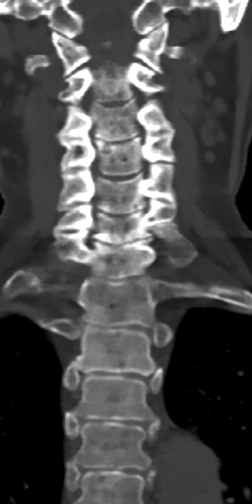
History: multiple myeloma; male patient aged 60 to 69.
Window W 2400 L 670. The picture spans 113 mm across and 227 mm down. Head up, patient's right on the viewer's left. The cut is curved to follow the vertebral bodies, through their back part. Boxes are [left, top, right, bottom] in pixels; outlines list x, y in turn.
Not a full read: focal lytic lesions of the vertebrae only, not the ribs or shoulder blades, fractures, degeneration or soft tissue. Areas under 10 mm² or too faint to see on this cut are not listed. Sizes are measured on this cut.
Spine CT, coronal reformat, monoenergetic 40 keV image; unenhanced low-dose dual-energy scan.
Levels shown: C1 to T5.
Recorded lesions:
No focal lytic lesion is marked on this image.